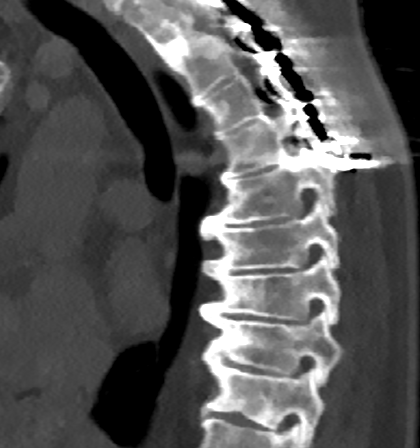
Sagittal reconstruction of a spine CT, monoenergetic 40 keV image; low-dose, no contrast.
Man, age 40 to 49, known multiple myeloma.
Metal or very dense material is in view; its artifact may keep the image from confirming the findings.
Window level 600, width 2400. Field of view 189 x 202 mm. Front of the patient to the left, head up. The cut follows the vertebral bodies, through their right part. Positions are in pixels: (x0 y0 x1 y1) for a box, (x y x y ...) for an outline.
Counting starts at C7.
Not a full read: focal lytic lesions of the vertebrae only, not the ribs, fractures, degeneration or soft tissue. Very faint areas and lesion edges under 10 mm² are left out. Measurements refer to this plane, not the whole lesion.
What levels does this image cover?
Levels shown: C7 to T11.
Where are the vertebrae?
C7: (104 0 122 11)
T1: (123 0 208 44)
T2: (154 0 242 72)
T3: (183 25 278 102)
T4: (197 67 284 136)
T5: (219 102 327 178)
T6: (201 155 334 227)
T7: (201 201 337 270)
T8: (200 257 339 323)
T9: (203 311 341 384)
T10: (206 358 323 447)
T11: (199 418 300 447)
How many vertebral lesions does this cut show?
One lytic lesion.
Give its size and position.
Lytic lesion, 5 x 3 mm, at (268 278 278 284).